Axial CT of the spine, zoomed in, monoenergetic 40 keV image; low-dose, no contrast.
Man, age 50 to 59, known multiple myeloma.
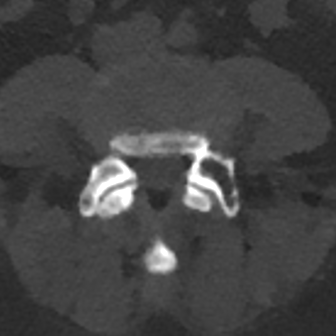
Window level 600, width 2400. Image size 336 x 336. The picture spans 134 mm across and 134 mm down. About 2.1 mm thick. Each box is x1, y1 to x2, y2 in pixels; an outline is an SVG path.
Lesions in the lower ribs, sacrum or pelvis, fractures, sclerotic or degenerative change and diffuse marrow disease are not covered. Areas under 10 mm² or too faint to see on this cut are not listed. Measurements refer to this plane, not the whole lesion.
Region: lumbar spine.
Lesions:
| Label | Size on this cut | Position |
|---|---|---|
| focal lytic lesion | 17 mm | outline M206 160H211L225 168L230 181V193L228 195L224 193V188L214 176L202 166Z |